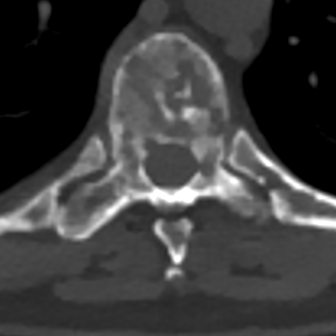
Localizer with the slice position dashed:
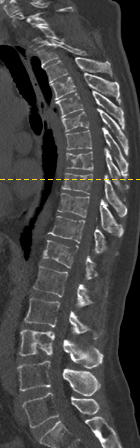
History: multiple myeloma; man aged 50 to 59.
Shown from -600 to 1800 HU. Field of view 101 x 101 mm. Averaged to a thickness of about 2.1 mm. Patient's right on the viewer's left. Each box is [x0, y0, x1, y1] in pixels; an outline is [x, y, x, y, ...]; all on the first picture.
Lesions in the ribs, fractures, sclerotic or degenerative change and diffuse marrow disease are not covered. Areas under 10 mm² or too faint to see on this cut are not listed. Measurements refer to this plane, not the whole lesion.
First image: transverse CT image centered on the spine, 40 keV virtual monoenergetic image; non-contrast, dual-layer spectral CT.
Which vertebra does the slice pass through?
Levels in the slice: T8 and T9.
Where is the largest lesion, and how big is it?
- 25 x 14 mm lytic lesion, in 3 parts (size of the first), outline [181, 62, 192, 63, 194, 74, 202, 76, 212, 89, 210, 103, 215, 108, 222, 109, 226, 123, 224, 133, 214, 135, 211, 132, 215, 125, 211, 122, 210, 112, 205, 107, 182, 104, 173, 110, 166, 104, 168, 81, 181, 76, 178, 70, 178, 64], outline [134, 56, 150, 63, 160, 73, 158, 78, 146, 76, 144, 79, 144, 84, 150, 89, 161, 114, 157, 126, 152, 125, 148, 105, 138, 92, 133, 90, 129, 82, 126, 64] and outline [179, 121, 185, 121, 190, 126, 193, 132, 192, 139, 169, 136, 165, 132, 166, 128, 173, 127].